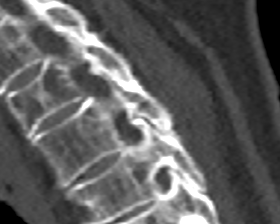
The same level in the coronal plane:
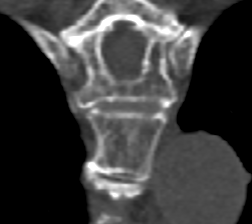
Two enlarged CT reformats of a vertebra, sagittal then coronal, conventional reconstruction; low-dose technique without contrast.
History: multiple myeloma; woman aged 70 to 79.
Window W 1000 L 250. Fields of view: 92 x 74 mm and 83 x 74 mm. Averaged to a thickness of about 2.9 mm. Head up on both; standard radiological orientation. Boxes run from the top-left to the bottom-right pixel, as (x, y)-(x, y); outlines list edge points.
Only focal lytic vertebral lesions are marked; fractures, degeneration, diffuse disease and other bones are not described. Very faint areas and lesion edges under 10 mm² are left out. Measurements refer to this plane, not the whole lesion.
Thoracic spine.
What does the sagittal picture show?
- Lytic lesion, partly visible, at (0, 52)-(19, 79).
- Lytic lesion, 8 by 6 mm, at (24, 99)-(43, 123).
- Lytic lesion, 10 by 6 mm, at (44, 67)-(63, 96).
- Lytic lesion, 16 by 11 mm, outline (71, 128) (74, 128) (81, 138) (80, 141) (75, 140) (72, 145) (80, 151) (86, 146) (90, 151) (81, 158) (80, 163) (65, 168) (62, 159) (54, 155) (52, 147) (44, 141) (44, 138) (48, 135) (59, 137) (62, 132) (69, 131).
- Lytic lesion, 7 by 5 mm, at (133, 162)-(149, 183).
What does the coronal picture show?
Lytic lesion, 13 by 6 mm, outline (154, 47) (159, 49) (156, 71) (164, 80) (164, 83) (160, 85) (145, 83) (145, 76) (151, 69) (151, 51).
Lytic lesion, 18 by 12 mm, seen as 2 separate areas, of which the first was measured, outline (111, 122) (120, 123) (120, 129) (126, 139) (126, 158) (129, 162) (136, 157) (137, 153) (144, 154) (144, 162) (138, 168) (131, 169) (124, 166) (120, 157) (112, 165) (107, 162) (107, 154) (113, 150) (113, 141) (116, 136) (110, 128) and (139, 124)-(156, 143).
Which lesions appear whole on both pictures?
Sagittal (44, 67)-(63, 96) matches coronal (145, 47)-(164, 85); AP 6 mm, transverse 6 mm, craniocaudal 13 mm.